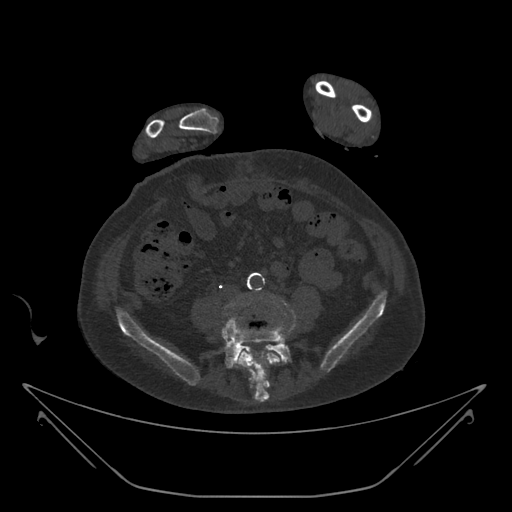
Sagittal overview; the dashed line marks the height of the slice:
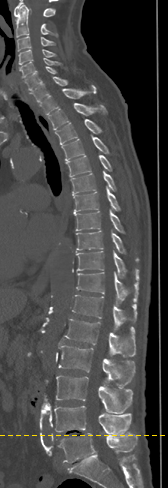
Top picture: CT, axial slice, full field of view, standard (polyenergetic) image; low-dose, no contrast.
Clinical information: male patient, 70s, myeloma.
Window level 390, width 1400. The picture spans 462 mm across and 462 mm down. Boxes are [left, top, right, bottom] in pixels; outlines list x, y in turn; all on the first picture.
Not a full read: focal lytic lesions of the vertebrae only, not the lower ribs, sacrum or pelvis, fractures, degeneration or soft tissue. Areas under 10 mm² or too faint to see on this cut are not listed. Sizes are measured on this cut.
Levels in the slice: L4 and L5.
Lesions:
No lytic lesion is recorded on this cut.